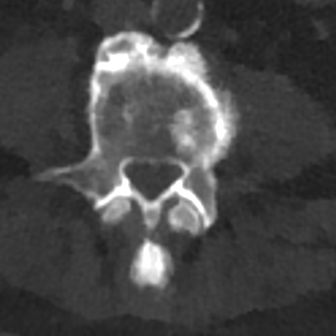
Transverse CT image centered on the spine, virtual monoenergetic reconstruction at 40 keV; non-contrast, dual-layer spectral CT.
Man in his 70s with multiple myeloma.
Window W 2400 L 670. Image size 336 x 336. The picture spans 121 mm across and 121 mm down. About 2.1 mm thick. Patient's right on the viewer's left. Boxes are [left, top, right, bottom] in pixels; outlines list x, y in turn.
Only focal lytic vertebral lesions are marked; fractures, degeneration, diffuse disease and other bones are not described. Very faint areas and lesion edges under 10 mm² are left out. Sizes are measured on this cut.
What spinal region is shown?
The slice lies in the lumbar spine.
The slice cuts parts of L3 and L4.
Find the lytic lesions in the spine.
- Focal lytic lesion, 14 by 8 mm, seen as 2 separate areas, of which the first was measured, outline [183, 86, 189, 90, 189, 95, 194, 98, 194, 103, 184, 107, 177, 102, 175, 112, 165, 119, 160, 109, 166, 100, 175, 102, 177, 95, 182, 92] and [109, 84, 124, 107].